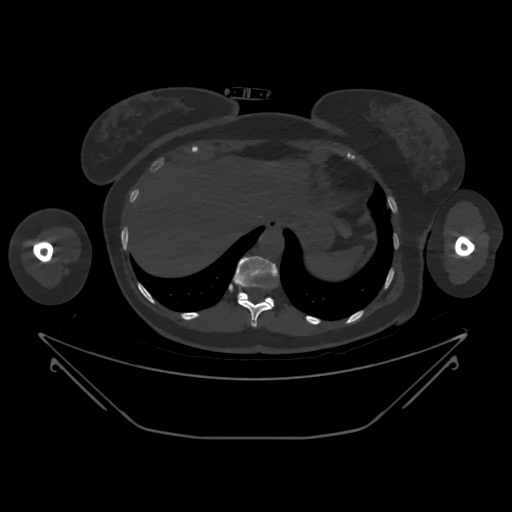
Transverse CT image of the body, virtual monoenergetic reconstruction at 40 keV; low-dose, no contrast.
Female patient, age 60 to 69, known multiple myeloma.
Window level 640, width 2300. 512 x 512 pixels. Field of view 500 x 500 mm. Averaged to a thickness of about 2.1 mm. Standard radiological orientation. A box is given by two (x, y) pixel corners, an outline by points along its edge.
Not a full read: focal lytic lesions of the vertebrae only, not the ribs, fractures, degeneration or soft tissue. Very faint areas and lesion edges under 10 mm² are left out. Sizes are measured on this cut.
Thoracic spine.
Levels in the slice: T11 and T12.
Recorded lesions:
No lytic lesion was outlined on this cut.